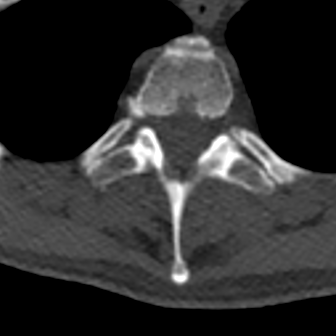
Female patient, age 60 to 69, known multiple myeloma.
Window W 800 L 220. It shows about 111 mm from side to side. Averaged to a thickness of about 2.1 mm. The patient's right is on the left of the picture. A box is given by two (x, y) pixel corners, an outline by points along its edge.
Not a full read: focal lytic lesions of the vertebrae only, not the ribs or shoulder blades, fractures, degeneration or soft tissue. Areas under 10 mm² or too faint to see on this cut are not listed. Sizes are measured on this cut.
Transverse CT image centered on the spine, 120 keV virtual monoenergetic image; low-dose technique without contrast.
Thoracic spine.
Lesions:
No focal lytic lesion is marked on this image.